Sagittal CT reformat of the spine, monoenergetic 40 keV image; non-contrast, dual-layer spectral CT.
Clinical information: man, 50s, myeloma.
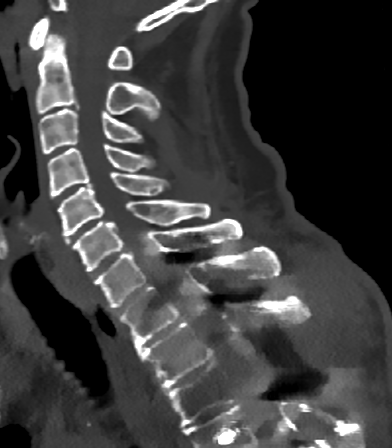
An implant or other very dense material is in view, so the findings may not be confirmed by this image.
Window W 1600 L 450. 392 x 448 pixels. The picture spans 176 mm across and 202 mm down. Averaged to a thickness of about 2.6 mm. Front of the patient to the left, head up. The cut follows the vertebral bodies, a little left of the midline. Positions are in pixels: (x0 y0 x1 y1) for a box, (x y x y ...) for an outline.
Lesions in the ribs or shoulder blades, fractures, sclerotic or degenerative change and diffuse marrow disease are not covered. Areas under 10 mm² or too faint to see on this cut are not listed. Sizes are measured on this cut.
The image shows C1 to T4.
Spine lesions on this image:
| Label | Size on this cut | Position |
|---|---|---|
| focal osteolytic lesion | 8 x 5 mm | (162 364 176 377) |